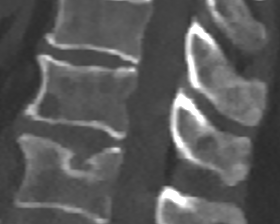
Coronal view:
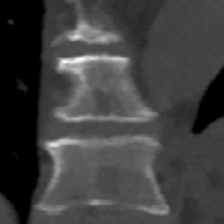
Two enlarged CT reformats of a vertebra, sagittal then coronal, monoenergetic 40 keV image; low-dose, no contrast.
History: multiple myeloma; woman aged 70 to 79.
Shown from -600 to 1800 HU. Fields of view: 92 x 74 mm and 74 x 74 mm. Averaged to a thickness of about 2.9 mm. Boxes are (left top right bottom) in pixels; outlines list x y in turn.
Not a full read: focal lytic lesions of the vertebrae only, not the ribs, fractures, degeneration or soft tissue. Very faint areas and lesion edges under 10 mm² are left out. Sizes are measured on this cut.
The pictures show the thoracic spine.
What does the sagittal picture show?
| Label | Size on this cut | Position |
|---|---|---|
| osteolytic lesion | 8 by 6 mm | (40 93 60 116) |
| osteolytic lesion | 5 by 4 mm | (61 79 74 91) |
| osteolytic lesion | 12 by 8 mm | (31 170 57 198) |
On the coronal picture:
| Label | Size on this cut | Position |
|---|---|---|
| osteolytic lesion | 12 by 7 mm | (95 90 123 115) |
| osteolytic lesion | 12 by 8 mm | (95 167 118 197) |
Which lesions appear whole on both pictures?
The lesion at (40 93 60 116) (sagittal) is the one at (95 90 123 115) (coronal): 7 mm front to back, 9 mm side to side, 8 mm tall.
Sagittal (31 170 57 198) matches coronal (95 167 118 197); AP 9 mm, transverse 8 mm, craniocaudal 10 mm.